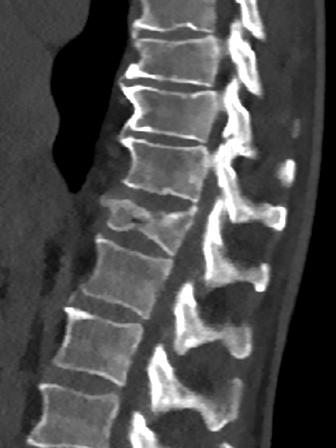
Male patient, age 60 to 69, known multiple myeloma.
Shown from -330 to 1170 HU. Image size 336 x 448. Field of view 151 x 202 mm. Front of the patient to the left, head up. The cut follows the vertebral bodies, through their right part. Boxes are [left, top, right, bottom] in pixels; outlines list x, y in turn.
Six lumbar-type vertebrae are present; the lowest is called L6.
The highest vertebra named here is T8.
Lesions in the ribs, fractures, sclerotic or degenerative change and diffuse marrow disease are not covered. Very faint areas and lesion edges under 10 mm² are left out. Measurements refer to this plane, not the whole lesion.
Sagittal CT reformat of the spine, monoenergetic 40 keV image; low-dose technique without contrast.
The image shows T8 to L3.
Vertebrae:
T8: [135, 0, 262, 36]; T9: [126, 22, 261, 95]; T10: [122, 80, 292, 182]; T11: [123, 138, 285, 229]; T12: [101, 195, 267, 290]; L1: [81, 236, 250, 357]; L2: [54, 307, 239, 430]; L3: [27, 385, 231, 447]
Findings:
No focal lytic lesion is marked on this image.